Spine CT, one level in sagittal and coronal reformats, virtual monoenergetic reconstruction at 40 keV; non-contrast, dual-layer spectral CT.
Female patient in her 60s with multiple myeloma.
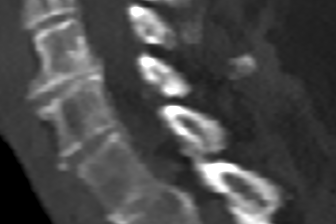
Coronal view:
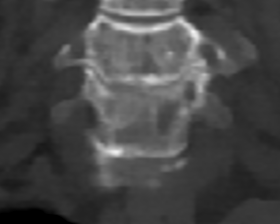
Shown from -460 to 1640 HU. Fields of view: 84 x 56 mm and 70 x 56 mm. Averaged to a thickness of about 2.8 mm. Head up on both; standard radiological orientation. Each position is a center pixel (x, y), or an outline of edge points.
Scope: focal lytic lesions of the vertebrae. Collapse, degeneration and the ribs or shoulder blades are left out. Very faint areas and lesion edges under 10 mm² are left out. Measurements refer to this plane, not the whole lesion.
Cervical and thoracic spine.
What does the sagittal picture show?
| Label | Size on this cut | Position |
|---|---|---|
| focal osteolytic lesion | 9 x 4 mm | center (72, 118) |
| focal osteolytic lesion | 7 x 5 mm | center (170, 203) |
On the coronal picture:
| Label | Size on this cut | Position |
|---|---|---|
| focal osteolytic lesion | 9 x 5 mm | center (168, 118) |
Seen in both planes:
Sagittal center (72, 118) matches coronal center (168, 118); AP 5 mm, transverse 6 mm, craniocaudal 9 mm.